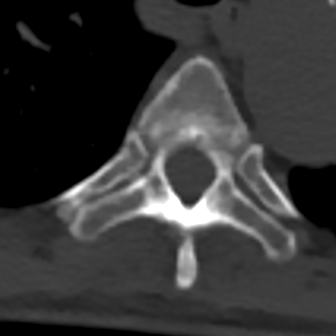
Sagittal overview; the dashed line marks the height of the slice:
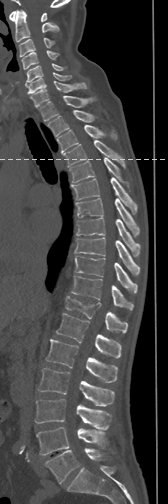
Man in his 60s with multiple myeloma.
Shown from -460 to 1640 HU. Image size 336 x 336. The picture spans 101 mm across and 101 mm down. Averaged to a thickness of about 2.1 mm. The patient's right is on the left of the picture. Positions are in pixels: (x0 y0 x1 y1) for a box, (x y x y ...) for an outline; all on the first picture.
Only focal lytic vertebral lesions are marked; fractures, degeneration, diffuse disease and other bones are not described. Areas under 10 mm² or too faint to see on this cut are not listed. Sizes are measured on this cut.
First image: spine CT, axial close-up, 40 keV virtual monoenergetic image; low-dose, no contrast.
Levels in the slice: T4 and T5.
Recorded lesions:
No lytic lesion was outlined on this cut.